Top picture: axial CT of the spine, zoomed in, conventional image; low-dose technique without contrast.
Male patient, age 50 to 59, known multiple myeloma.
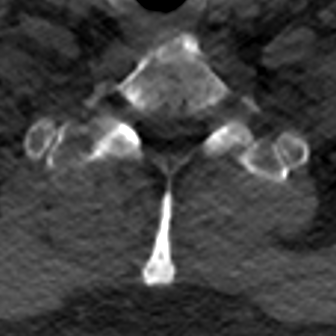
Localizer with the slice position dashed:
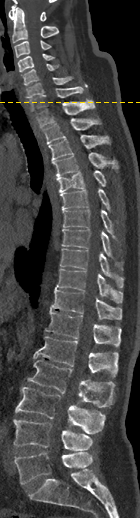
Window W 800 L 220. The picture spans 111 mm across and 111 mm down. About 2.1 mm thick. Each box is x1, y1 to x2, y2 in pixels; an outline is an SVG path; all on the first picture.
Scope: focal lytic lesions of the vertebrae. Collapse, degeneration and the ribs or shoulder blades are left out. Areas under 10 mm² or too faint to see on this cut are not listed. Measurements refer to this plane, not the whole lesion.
The slice cuts parts of C7 and T1.
Lesions:
No focal lytic lesion is marked on this image.